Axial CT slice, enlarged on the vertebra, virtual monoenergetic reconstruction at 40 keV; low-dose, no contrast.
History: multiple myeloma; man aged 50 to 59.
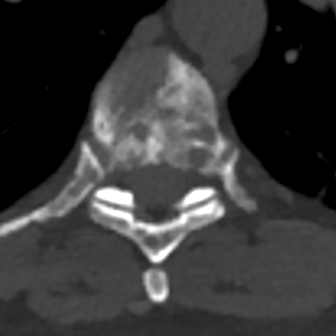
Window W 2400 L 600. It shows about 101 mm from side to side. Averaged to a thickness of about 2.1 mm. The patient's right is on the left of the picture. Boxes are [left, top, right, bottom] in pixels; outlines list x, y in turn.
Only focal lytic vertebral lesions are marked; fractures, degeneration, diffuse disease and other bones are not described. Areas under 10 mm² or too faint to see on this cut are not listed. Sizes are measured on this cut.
Region: thoracic spine.
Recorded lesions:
- 6 mm focal osteolytic lesion, at [188, 148, 207, 167].